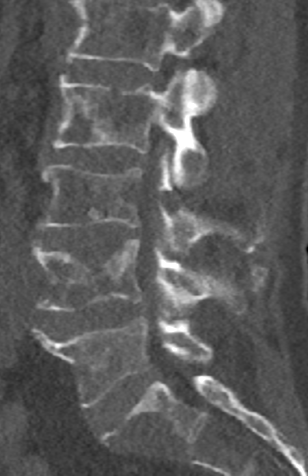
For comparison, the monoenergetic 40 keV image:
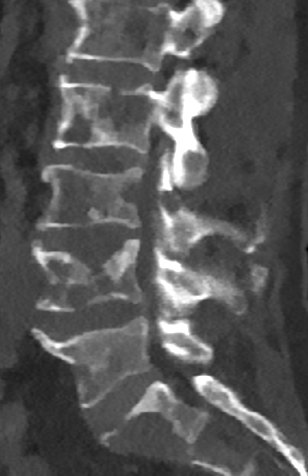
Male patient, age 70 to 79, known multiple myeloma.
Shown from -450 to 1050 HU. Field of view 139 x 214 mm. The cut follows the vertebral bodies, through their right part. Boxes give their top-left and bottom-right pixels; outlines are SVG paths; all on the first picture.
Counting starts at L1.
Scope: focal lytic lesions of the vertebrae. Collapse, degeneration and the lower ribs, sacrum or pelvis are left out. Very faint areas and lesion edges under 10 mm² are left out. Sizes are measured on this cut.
First image: sagittal reconstruction of a spine CT, standard (polyenergetic) image; unenhanced low-dose dual-energy scan.
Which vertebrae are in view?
Vertebrae in view: L1 to L5.
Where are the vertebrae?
L1: x1=66 y1=0 x2=223 y2=111
L2: x1=53 y1=69 x2=207 y2=188
L3: x1=38 y1=156 x2=264 y2=253
L4: x1=33 y1=239 x2=267 y2=316
L5: x1=33 y1=318 x2=212 y2=407
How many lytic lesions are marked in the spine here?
Nine focal osteolytic lesions.
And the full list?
- Focal osteolytic lesion, 16 x 11 mm, at x1=123 y1=19 x2=147 y2=50.
- Focal osteolytic lesion, 14 x 11 mm, at x1=64 y1=114 x2=90 y2=142.
- Focal osteolytic lesion, 5 x 3 mm, at x1=75 y1=87 x2=84 y2=94.
- Focal osteolytic lesion, 23 x 17 mm, at x1=98 y1=90 x2=149 y2=129.
- Focal osteolytic lesion, 22 x 14 mm, at x1=58 y1=181 x2=91 y2=222.
- Focal osteolytic lesion, 11 x 8 mm, at x1=119 y1=180 x2=136 y2=202.
- Focal osteolytic lesion, 18 x 9 mm, at x1=49 y1=260 x2=69 y2=298.
- Focal osteolytic lesion, 14 x 10 mm, seen as 2 separate areas, of which the first was measured, x1=66 y1=285 x2=95 y2=307 and outline M90 266L100 267L102 269L100 274L108 276L111 280V289L105 294L99 292L98 285L95 282V279L99 276L92 274V268Z.
- Focal osteolytic lesion, 10 x 5 mm, at x1=75 y1=360 x2=91 y2=379.